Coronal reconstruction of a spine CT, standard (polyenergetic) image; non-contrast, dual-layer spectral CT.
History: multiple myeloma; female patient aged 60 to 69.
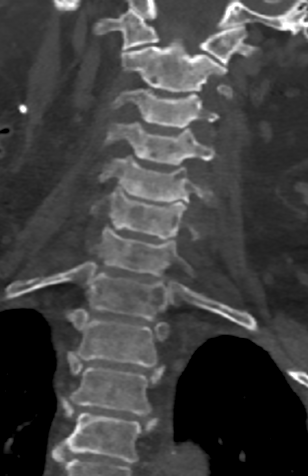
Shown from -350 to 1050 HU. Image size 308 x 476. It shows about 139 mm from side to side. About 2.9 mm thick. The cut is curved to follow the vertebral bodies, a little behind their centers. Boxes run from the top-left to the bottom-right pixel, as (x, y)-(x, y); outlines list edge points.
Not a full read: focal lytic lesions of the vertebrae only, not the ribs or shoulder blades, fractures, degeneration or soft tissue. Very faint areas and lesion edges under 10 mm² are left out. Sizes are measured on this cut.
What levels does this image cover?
Levels shown: C1 to T5.
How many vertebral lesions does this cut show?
Four focal osteolytic lesions.
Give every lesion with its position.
- 6 x 3 mm focal osteolytic lesion, at (174, 172)-(186, 179).
- 6 x 5 mm focal osteolytic lesion, at (130, 207)-(142, 217).
- 8 x 4 mm focal osteolytic lesion, at (130, 249)-(144, 261).
- 10 x 5 mm focal osteolytic lesion, in 2 parts (size of the first), (152, 287)-(162, 309) and (136, 289)-(147, 300).